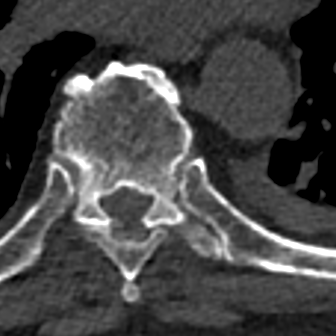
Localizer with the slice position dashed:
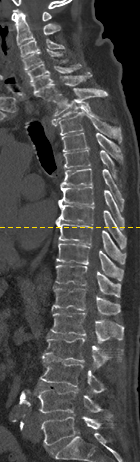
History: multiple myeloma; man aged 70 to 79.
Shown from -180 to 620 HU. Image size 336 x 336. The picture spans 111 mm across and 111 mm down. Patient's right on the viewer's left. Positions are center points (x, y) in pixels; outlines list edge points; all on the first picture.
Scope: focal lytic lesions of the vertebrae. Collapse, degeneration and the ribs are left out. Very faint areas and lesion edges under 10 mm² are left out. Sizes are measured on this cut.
First image: axial CT slice, enlarged on the vertebra, standard (polyenergetic) image; low-dose technique without contrast.
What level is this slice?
Levels in the slice: T8 and T9.
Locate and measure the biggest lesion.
- 10 mm focal osteolytic lesion, at center (128, 89).